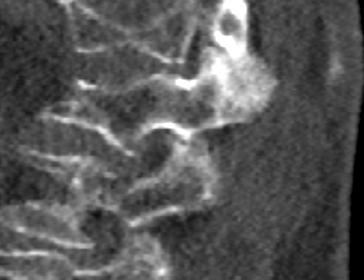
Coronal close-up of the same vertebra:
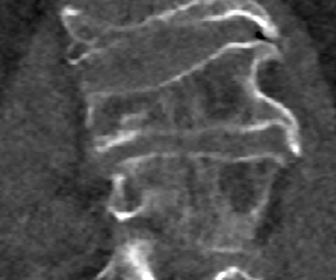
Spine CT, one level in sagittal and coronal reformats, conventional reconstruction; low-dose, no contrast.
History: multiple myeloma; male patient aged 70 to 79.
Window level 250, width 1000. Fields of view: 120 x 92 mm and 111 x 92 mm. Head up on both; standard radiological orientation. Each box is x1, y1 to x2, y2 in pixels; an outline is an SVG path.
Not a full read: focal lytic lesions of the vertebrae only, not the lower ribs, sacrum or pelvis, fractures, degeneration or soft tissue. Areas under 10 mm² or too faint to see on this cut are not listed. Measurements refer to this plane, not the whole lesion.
The pictures show the lumbar spine.
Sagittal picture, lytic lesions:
[{"label": "osteolytic lesion", "size": "17 x 12 mm", "location": "x1=96 y1=92 x2=147 y2=131", "density": "mean about -20 HU"}]
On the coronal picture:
[{"label": "osteolytic lesion", "size": "6 x 3 mm", "location": "x1=71 y1=45 x2=84 y2=58"},
{"label": "osteolytic lesion", "size": "13 x 8 mm", "location": "x1=100 y1=97 x2=132 y2=132", "density": "mean about -10 HU"},
{"label": "osteolytic lesion", "size": "19 x 13 mm", "location": "x1=199 y1=65 x2=241 y2=120", "density": "mean about -40 HU"},
{"label": "osteolytic lesion", "size": "17 x 11 mm", "location": "x1=219 y1=163 x2=254 y2=211", "density": "mean about -30 HU"}]
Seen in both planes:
The lesion at x1=96 y1=92 x2=147 y2=131 (sagittal) is the one at x1=100 y1=97 x2=132 y2=132 (coronal): 17 mm front to back, 11 mm side to side, 13 mm tall.